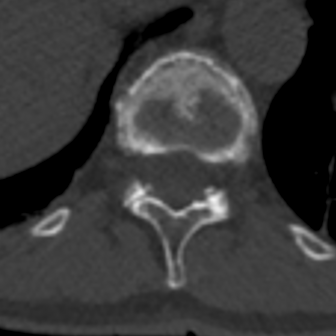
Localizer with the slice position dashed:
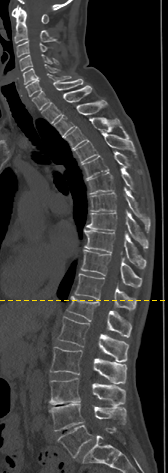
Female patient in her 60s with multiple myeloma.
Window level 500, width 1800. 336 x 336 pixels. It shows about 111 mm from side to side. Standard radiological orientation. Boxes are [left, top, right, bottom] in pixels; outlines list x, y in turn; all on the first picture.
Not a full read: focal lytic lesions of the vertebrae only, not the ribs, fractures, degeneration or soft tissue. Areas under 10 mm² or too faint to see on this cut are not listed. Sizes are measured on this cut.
Top picture: axial CT of the spine, zoomed in, standard (polyenergetic) image; non-contrast, dual-layer spectral CT.
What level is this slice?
The slice cuts parts of T11 and T12.
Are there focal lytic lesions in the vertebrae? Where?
No lytic lesion was outlined on this cut.